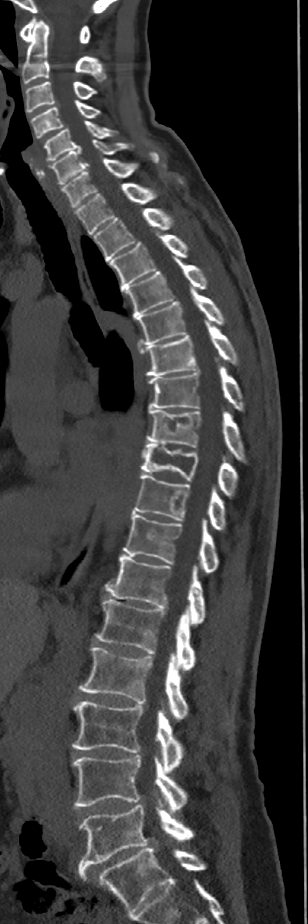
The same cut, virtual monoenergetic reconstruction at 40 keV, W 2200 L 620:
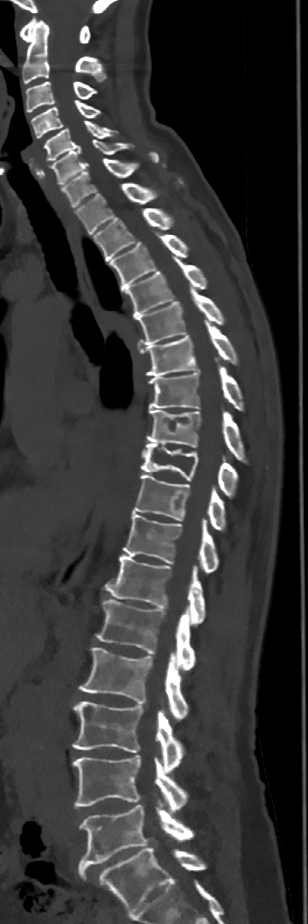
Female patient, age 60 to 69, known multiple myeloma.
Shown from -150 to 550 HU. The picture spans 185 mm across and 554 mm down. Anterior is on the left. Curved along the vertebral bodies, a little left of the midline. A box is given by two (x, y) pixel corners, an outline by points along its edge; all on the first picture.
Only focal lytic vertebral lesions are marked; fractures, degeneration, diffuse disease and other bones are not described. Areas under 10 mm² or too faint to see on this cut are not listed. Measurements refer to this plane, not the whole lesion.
Top picture: sagittal reconstruction of a spine CT, virtual monoenergetic reconstruction at 120 keV; low-dose technique without contrast.
Vertebrae in view: C1 to L5.
Spine lesions on this image:
Focal osteolytic lesion, 15 x 8 mm, at (163, 418)-(188, 430). 26 x 11 mm focal osteolytic lesion, outline (156, 448) (158, 451) (164, 452) (171, 457) (192, 457) (192, 465) (189, 470) (189, 474) (172, 463) (161, 464) (155, 462) (152, 457). Focal osteolytic lesion, 10 x 5 mm, at (174, 495)-(182, 509). 9 x 5 mm focal osteolytic lesion, at (84, 707)-(91, 721). 5 x 4 mm focal osteolytic lesion, at (94, 842)-(100, 848).
In all, five focal osteolytic lesions on this image. The largest measures 26 x 11 mm.